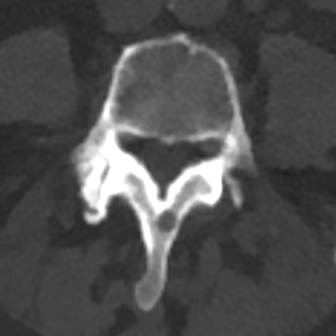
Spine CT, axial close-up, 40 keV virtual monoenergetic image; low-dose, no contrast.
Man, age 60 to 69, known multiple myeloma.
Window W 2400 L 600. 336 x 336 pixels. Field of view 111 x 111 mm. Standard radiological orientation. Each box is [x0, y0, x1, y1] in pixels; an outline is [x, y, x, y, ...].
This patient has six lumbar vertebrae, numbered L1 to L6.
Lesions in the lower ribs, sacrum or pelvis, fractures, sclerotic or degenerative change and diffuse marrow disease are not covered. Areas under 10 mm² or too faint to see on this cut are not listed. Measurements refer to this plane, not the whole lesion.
Region: lumbar spine.
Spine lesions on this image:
6 mm osteolytic lesion, at [118, 88, 133, 102].
Summary: one osteolytic lesion.